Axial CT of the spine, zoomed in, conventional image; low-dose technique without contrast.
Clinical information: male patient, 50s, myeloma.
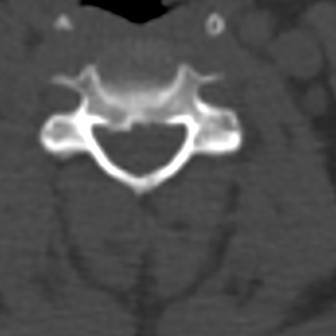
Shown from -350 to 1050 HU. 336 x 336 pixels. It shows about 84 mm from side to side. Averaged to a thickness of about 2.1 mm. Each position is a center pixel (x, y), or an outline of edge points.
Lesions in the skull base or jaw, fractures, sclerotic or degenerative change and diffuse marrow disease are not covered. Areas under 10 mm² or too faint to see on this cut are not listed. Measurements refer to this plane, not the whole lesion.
Region: cervical spine.
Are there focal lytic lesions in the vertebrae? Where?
No lytic lesion is recorded on this cut.